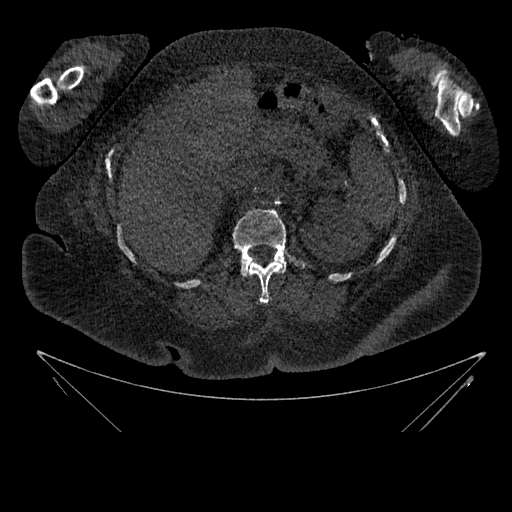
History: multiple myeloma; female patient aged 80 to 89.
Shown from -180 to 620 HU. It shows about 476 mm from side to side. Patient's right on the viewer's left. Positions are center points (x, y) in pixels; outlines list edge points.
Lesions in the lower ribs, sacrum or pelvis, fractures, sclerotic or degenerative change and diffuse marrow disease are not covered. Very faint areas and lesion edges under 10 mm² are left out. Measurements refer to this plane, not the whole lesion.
Axial CT slice of the trunk, standard (polyenergetic) image; unenhanced low-dose dual-energy scan.
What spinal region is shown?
The slice lies in the lumbar spine.
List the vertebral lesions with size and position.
No lytic lesion is recorded on this cut.